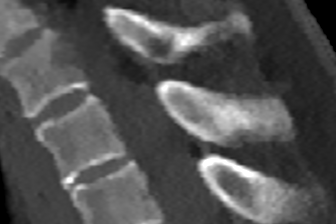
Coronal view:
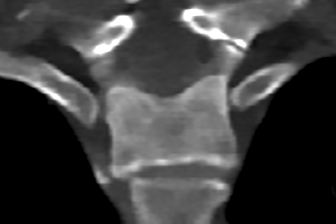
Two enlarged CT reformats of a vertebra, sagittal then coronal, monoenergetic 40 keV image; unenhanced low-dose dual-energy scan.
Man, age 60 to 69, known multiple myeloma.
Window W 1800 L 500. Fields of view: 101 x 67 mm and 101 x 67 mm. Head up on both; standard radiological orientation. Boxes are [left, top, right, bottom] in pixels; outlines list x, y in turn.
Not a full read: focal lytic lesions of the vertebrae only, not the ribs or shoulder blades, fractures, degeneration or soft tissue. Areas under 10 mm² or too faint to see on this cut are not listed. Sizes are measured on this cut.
Cervical and thoracic spine.
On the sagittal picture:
No lytic lesion is recorded on this cut.
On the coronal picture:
No lytic lesion is recorded on this cut.